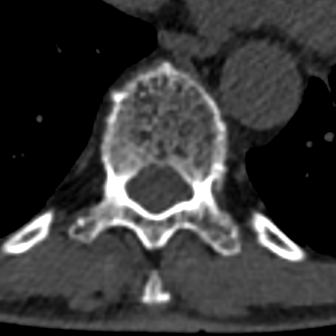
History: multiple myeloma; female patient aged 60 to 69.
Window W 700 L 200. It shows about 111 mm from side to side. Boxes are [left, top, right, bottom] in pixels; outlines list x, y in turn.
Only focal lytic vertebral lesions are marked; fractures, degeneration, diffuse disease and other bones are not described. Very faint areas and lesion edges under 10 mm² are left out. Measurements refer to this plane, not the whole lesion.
Axial CT of the spine, zoomed in, conventional reconstruction; low-dose, no contrast.
The slice lies in the thoracic spine.
Findings:
| Label | Size on this cut | Position |
|---|---|---|
| osteolytic lesion | 1.2 x 0.5 cm | outline [138, 84, 147, 87, 148, 93, 157, 100, 156, 115, 152, 114, 150, 104, 141, 103, 137, 99, 135, 93] |
| osteolytic lesion | 0.4 x 0.3 cm | [138, 131, 151, 139] |
| osteolytic lesion | 0.7 x 0.4 cm | [179, 119, 192, 136] |